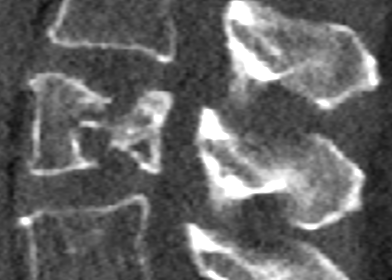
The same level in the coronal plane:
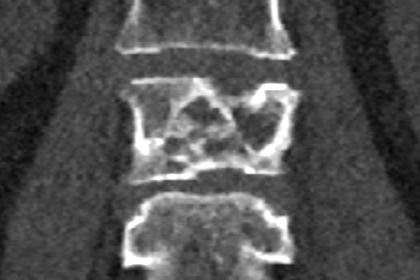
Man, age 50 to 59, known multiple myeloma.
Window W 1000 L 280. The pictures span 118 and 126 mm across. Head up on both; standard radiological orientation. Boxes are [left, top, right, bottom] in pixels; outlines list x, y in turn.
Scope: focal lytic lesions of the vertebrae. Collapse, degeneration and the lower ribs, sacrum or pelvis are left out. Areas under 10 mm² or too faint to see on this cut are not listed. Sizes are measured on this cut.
Sagittal and coronal CT close-ups of one vertebra, conventional image; low-dose, no contrast.
The pictures show the lumbar spine.
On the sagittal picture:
- 17 by 10 mm lytic lesion, in 2 parts (size of the first), [82, 129, 130, 164] and outline [117, 95, 133, 100, 129, 112, 122, 120, 112, 122, 88, 114, 91, 111, 103, 111].
- 4 by 4 mm lytic lesion, at [135, 141, 147, 153].
- Partly shown lytic lesion, outline [120, 231, 130, 235, 130, 245, 136, 250, 133, 260, 139, 266, 143, 279, 118, 279, 115, 275, 115, 272, 124, 267, 124, 252, 111, 244, 114, 235].
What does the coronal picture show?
Partly shown lytic lesion, at [145, 0, 179, 9].
14 by 9 mm lytic lesion, in 3 parts (size of the first), outline [234, 108, 254, 115, 262, 114, 264, 117, 261, 124, 273, 127, 273, 132, 259, 147, 253, 139, 245, 137, 245, 133, 236, 124, 232, 115], [184, 99, 218, 125] and [165, 138, 179, 153].
8 by 4 mm lytic lesion, at [204, 138, 231, 155].
Partly shown lytic lesion, at [201, 260, 224, 279].
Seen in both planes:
The lesion at [135, 141, 147, 153] (sagittal) is the one at [204, 138, 231, 155] (coronal): 4 mm front to back, 8 mm side to side, 5 mm tall.